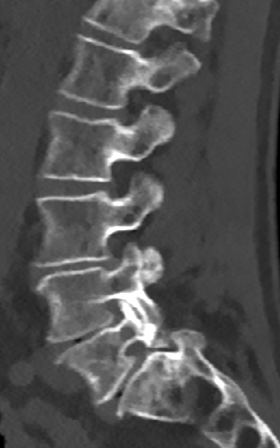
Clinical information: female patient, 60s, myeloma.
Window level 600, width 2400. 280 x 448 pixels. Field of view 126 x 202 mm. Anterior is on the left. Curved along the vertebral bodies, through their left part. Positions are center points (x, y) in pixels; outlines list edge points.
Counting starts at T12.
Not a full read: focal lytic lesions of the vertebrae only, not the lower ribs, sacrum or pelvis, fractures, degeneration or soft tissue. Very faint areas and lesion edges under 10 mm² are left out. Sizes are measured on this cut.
Spine CT, sagittal reformat, virtual monoenergetic reconstruction at 40 keV; non-contrast, dual-layer spectral CT.
Vertebrae in view: T12 to L5.
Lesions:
7 mm lytic lesion, at center (187, 20). 5 mm lytic lesion, at center (88, 62). Lytic lesion, 7 mm, at center (104, 95). 10 mm lytic lesion, at center (110, 75). Lytic lesion, 8 mm, at center (84, 245). 12 mm lytic lesion, at center (106, 350).
In all, six lytic lesions on this image. The largest measures 12 mm.